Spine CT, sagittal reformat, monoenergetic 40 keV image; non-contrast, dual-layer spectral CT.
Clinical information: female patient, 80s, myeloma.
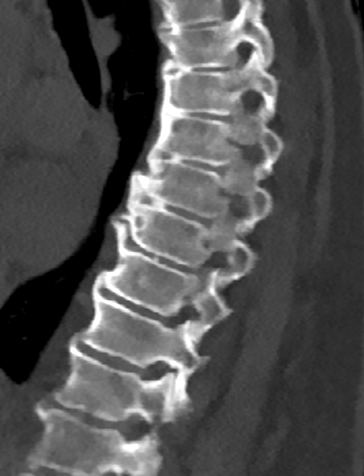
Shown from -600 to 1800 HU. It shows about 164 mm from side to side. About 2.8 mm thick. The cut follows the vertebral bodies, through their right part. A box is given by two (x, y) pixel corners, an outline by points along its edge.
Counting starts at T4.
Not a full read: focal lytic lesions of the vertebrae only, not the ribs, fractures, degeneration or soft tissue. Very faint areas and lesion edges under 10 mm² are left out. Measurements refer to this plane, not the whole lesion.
The image shows T4 to L1.
Findings:
[{"label": "osteolytic lesion", "size": "5 x 4 mm", "location": "(185, 226)-(195, 236)"}]